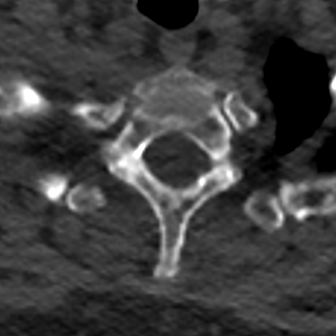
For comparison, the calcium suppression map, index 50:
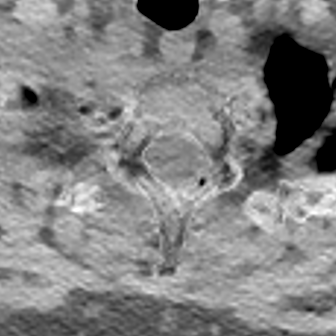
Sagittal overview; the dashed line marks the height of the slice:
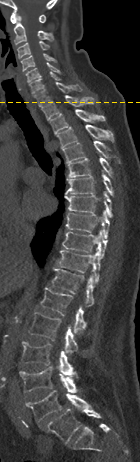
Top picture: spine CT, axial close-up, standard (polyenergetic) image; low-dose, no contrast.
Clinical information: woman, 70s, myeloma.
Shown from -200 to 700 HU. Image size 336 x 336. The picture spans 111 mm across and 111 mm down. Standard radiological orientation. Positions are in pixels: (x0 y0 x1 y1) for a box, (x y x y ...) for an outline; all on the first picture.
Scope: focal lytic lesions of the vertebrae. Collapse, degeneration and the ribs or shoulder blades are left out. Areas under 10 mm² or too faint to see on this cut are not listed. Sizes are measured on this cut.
The slice cuts parts of C7, T1 and T2.
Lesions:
0.4 x 0.3 cm focal lytic lesion, at (204 119 217 129).
In all, one focal lytic lesion on this image.